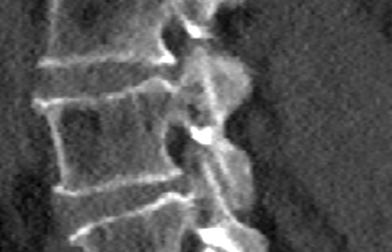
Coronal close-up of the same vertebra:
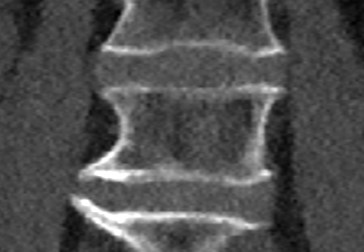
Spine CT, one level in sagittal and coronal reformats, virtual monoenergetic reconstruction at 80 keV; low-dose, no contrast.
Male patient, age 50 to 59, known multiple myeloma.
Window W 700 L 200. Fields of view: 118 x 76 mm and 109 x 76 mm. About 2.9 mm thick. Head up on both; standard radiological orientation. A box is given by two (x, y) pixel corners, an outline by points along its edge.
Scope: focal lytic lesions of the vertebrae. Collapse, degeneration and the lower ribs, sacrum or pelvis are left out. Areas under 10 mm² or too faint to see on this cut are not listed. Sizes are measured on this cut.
Lumbar spine.
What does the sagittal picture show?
Osteolytic lesion, 9 x 7 mm, outline (87, 3) (98, 9) (98, 13) (92, 26) (84, 31) (80, 28) (74, 13) (81, 12). 20 x 12 mm osteolytic lesion, in 2 parts (size of the first), outline (67, 110) (93, 110) (99, 115) (99, 123) (102, 126) (99, 135) (101, 151) (95, 159) (95, 167) (91, 173) (78, 173) (77, 166) (67, 160) (64, 138) (61, 135) (61, 117) and (143, 110)-(152, 129).
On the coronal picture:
Osteolytic lesion, partly shown, outline (237, 0) (251, 1) (249, 20) (243, 20) (241, 15) (235, 12) (232, 7). Osteolytic lesion, 20 x 10 mm, outline (239, 98) (250, 101) (250, 118) (253, 124) (244, 143) (244, 149) (238, 152) (237, 161) (232, 163) (220, 153) (216, 142) (219, 139) (219, 129) (228, 124) (222, 113) (224, 105). Partly shown osteolytic lesion, outline (155, 228) (165, 232) (187, 230) (190, 249) (164, 251) (175, 248) (167, 243) (169, 238).